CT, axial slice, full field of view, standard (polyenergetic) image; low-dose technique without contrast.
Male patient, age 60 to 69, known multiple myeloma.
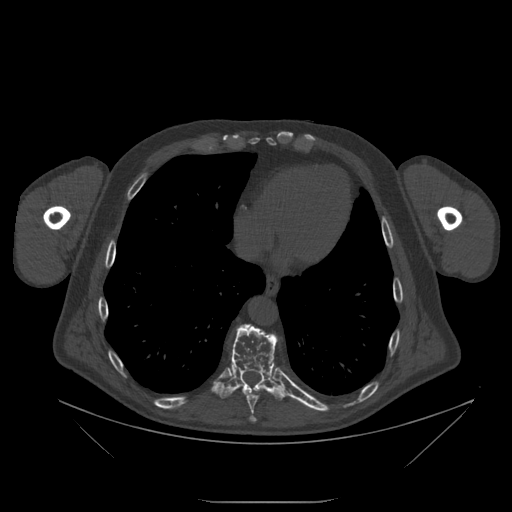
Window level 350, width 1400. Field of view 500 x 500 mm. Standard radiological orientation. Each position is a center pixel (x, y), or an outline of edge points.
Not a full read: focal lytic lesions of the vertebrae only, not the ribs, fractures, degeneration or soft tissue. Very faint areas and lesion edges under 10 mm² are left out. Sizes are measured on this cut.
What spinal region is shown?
Region: thoracic spine.
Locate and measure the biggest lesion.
37 mm osteolytic lesion, in 3 parts (size of the first), outline (251, 334) (253, 334) (258, 339) (258, 341) (262, 337) (265, 338) (266, 341) (269, 343) (269, 351) (259, 351) (261, 346) (267, 343) (264, 340) (255, 346) (255, 354) (253, 354) (253, 351) (249, 347) (244, 347) (244, 350) (249, 354) (243, 354) (242, 357) (235, 358) (235, 355) (238, 357) (240, 356) (235, 349) (236, 344) (239, 341) (239, 338) (244, 335) (248, 337), center (262, 362) and center (241, 364).
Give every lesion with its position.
37 mm osteolytic lesion, in 3 parts (size of the first), outline (251, 334) (253, 334) (258, 339) (258, 341) (262, 337) (265, 338) (266, 341) (269, 343) (269, 351) (259, 351) (261, 346) (267, 343) (264, 340) (255, 346) (255, 354) (253, 354) (253, 351) (249, 347) (244, 347) (244, 350) (249, 354) (243, 354) (242, 357) (235, 358) (235, 355) (238, 357) (240, 356) (235, 349) (236, 344) (239, 341) (239, 338) (244, 335) (248, 337), center (262, 362) and center (241, 364).
10 mm osteolytic lesion, at center (252, 365).
6 mm osteolytic lesion, at center (268, 384).